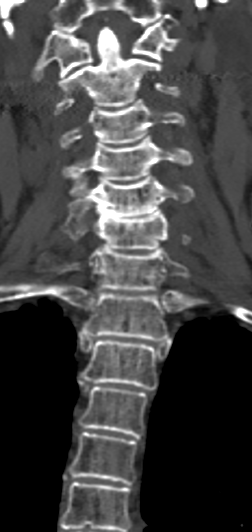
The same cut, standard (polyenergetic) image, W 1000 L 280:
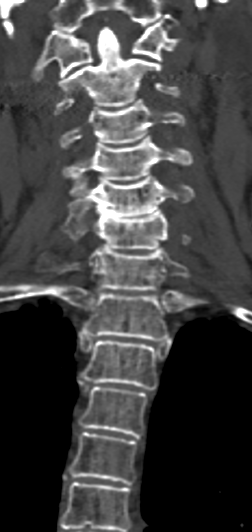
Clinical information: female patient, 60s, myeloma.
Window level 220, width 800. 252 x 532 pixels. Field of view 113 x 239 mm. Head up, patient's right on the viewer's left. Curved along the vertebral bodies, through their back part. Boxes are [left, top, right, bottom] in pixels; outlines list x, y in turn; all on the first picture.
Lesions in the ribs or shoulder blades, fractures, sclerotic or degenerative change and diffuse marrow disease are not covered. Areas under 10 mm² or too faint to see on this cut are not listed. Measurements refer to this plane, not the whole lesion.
Top picture: coronal reconstruction of a spine CT, virtual monoenergetic reconstruction at 80 keV; non-contrast, dual-layer spectral CT.
Levels shown: C1 to T5.
Spine lesions on this image:
Lytic lesion, 4 x 2 mm, at [137, 111, 142, 120]. Lytic lesion, 8 x 6 mm, at [87, 360, 101, 376]. 5 x 3 mm lytic lesion, at [132, 349, 138, 358]. 15 x 7 mm lytic lesion, at [74, 440, 92, 470]. 10 x 5 mm lytic lesion, in 2 parts (size of the first), [72, 498, 85, 519] and [74, 488, 86, 497].
Total: five lytic lesions. Largest: 15 x 7 mm.